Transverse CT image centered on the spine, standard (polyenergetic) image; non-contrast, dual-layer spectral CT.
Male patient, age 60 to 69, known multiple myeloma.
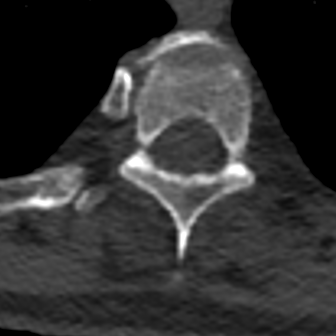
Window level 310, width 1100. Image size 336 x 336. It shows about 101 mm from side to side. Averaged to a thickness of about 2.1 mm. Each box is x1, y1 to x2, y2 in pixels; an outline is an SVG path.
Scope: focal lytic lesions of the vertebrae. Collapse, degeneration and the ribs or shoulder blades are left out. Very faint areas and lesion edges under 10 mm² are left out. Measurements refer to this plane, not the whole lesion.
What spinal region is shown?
The slice lies in the thoracic spine.
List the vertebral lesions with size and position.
No lytic lesion is recorded on this cut.